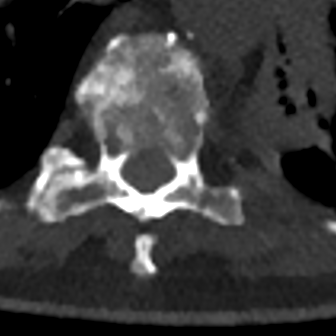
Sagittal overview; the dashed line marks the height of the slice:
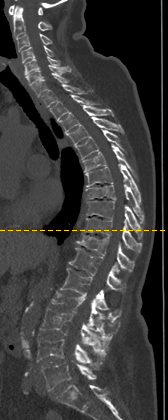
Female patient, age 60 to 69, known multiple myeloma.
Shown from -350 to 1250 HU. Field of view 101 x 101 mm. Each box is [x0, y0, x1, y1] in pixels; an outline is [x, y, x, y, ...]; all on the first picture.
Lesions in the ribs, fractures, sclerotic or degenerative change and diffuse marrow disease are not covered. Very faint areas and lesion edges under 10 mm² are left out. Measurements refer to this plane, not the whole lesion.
First image: axial CT of the spine, zoomed in, virtual monoenergetic reconstruction at 40 keV; unenhanced low-dose dual-energy scan.
The slice cuts parts of T9 and T10.
Findings:
[{"label": "focal osteolytic lesion", "size": "10 mm", "location": "outline [108, 123, 115, 124, 116, 137, 121, 142, 116, 154, 107, 149]"}]